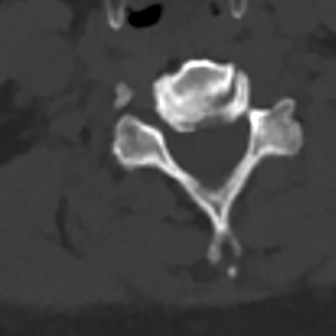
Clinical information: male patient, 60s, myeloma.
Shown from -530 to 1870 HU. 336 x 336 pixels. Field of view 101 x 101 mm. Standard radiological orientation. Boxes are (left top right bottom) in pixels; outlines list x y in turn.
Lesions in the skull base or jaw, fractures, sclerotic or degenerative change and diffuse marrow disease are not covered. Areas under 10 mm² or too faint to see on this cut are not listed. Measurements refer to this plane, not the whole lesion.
Spine CT, axial close-up, monoenergetic 40 keV image; non-contrast, dual-layer spectral CT.
Region: cervical spine.
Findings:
No lytic lesion was outlined on this cut.